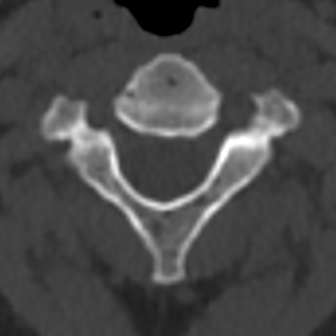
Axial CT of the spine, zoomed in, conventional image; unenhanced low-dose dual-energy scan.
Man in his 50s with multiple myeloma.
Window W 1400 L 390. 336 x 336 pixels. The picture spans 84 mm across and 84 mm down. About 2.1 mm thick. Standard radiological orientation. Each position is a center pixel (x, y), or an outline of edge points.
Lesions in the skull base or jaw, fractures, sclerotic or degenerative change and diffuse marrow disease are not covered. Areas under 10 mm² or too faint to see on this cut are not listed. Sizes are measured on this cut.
This is C2.
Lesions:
No focal lytic lesion is marked on this image.